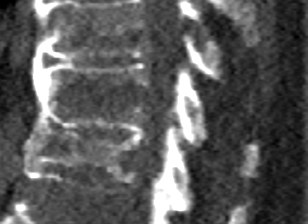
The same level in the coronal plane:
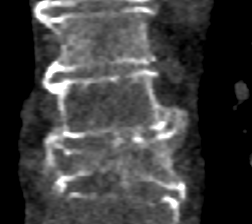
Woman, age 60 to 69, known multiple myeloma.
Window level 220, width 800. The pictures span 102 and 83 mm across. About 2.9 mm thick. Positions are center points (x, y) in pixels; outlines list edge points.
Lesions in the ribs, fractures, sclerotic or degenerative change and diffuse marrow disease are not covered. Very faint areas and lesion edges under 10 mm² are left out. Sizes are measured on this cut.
Two enlarged CT reformats of a vertebra, sagittal then coronal, standard (polyenergetic) image; non-contrast, dual-layer spectral CT.
The pictures show the thoracic spine.
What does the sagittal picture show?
Osteolytic lesion, 10 mm, at center (81, 33).
Osteolytic lesion, 7 mm, at center (133, 38).
Osteolytic lesion, 28 mm, outline (79, 74) (92, 78) (108, 74) (109, 81) (114, 85) (133, 80) (139, 87) (139, 100) (113, 121) (78, 115) (73, 108) (62, 105) (57, 97) (61, 88).
Osteolytic lesion, 10 mm, at center (56, 146).
Osteolytic lesion, partly visible, outline (39, 180) (75, 183) (87, 192) (104, 195) (103, 223) (37, 223) (30, 217) (33, 206) (24, 197) (24, 191) (28, 182).
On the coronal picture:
Osteolytic lesion, 8 mm, at center (102, 37).
Osteolytic lesion, 28 mm, outline (109, 82) (123, 90) (140, 84) (148, 97) (148, 118) (129, 126) (117, 122) (98, 126) (91, 119) (82, 131) (70, 127) (67, 123) (67, 97) (73, 86) (83, 92) (92, 83) (106, 85).
Osteolytic lesion, 10 mm, at center (143, 160).
Osteolytic lesion, partly visible, outline (73, 198) (87, 201) (116, 201) (121, 198) (147, 205) (160, 202) (169, 211) (170, 222) (58, 223) (61, 202).
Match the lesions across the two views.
Sagittal center (81, 33) matches coronal center (102, 37); AP 7 mm, transverse 5 mm, craniocaudal 9 mm.
The lesion at center (98, 97) (sagittal) is the one at center (107, 106) (coronal): 27 mm front to back, 27 mm side to side, 16 mm tall.
Sagittal center (56, 146) matches coronal center (143, 160); AP 9 mm, transverse 8 mm, craniocaudal 7 mm.